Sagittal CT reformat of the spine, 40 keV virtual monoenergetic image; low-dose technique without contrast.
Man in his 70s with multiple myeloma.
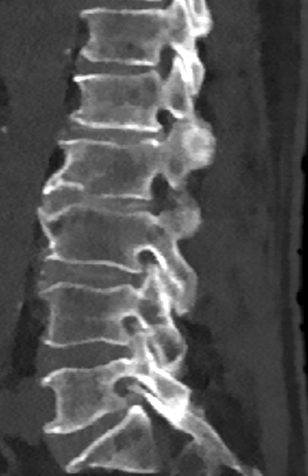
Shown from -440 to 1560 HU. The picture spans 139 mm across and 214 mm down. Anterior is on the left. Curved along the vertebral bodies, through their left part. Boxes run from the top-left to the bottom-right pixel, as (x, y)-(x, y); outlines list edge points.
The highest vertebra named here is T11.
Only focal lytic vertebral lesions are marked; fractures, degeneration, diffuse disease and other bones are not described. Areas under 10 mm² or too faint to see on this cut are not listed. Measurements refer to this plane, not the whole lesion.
Vertebrae in view: T11 to L5.
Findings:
8 x 5 mm lytic lesion, at (166, 341)-(176, 359).